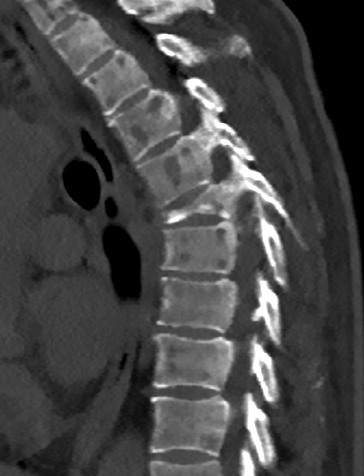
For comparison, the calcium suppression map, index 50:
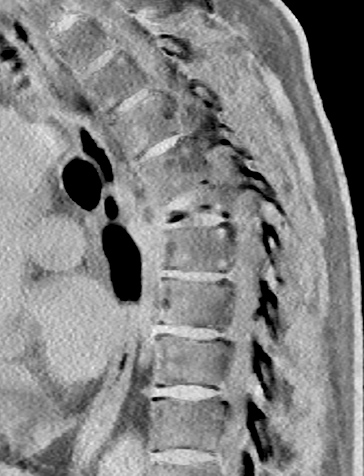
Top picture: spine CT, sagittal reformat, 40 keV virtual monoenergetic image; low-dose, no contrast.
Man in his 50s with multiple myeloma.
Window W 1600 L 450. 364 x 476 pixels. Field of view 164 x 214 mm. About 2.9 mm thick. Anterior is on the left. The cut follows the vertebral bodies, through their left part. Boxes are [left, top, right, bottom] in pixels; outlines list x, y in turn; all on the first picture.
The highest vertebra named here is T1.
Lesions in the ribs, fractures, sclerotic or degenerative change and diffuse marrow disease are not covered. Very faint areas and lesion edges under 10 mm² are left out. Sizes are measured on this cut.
Levels shown: T1 to T11.
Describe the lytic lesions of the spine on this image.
[{"label": "focal lytic lesion", "size": "partly shown", "location": "[38, 0, 45, 8]"},
{"label": "focal lytic lesion", "size": "0.4 x 0.3 cm", "location": "[107, 97, 114, 106]"},
{"label": "focal lytic lesion", "size": "1.0 x 0.6 cm", "location": "[131, 125, 147, 143]"},
{"label": "focal lytic lesion", "size": "1.0 x 0.6 cm", "location": "[148, 97, 160, 118]"},
{"label": "focal lytic lesion", "size": "1.4 x 0.7 cm", "location": "[163, 156, 180, 185]"},
{"label": "focal lytic lesion", "size": "0.6 x 0.4 cm", "location": "[216, 229, 224, 240]"},
{"label": "focal lytic lesion", "size": "0.4 x 0.3 cm", "location": "[218, 260, 225, 268]"}]